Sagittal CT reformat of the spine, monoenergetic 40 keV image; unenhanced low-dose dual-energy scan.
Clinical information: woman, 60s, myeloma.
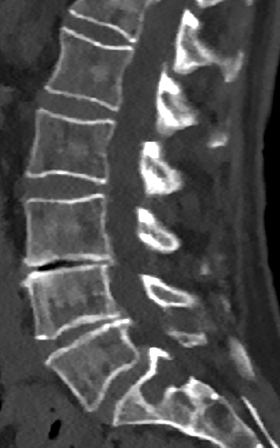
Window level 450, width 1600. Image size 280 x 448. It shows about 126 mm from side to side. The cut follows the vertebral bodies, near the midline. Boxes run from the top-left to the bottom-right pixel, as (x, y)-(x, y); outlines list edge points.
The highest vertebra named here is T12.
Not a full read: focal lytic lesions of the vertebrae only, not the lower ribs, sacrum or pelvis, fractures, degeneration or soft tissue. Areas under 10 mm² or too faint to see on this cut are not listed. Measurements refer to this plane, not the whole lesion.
The image shows T12 to L5.
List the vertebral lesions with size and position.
| Label | Size on this cut | Position |
|---|---|---|
| focal lytic lesion | 4 mm | (44, 162)-(52, 169) |
| focal lytic lesion | 8 mm | (77, 162)-(91, 173) |
| focal lytic lesion | 5 mm | (34, 209)-(43, 218) |
| focal lytic lesion | 25 mm | (75, 198)-(103, 251) |
| focal lytic lesion | 18 mm | outline (74, 275) (81, 276) (86, 281) (90, 280) (93, 282) (99, 280) (99, 286) (102, 290) (93, 283) (90, 285) (92, 288) (91, 294) (95, 298) (96, 303) (96, 305) (89, 307) (92, 309) (90, 310) (82, 310) (89, 307) (86, 305) (87, 298) (81, 293) (81, 286) (75, 280) |
| focal lytic lesion | 6 mm | in 2 parts (size of the first), (79, 384)-(89, 395) and (87, 395)-(95, 404) |
| focal lytic lesion | 5 mm | (102, 362)-(108, 372) |